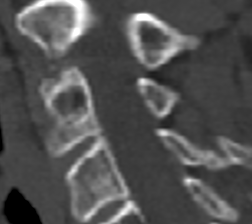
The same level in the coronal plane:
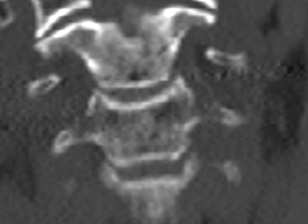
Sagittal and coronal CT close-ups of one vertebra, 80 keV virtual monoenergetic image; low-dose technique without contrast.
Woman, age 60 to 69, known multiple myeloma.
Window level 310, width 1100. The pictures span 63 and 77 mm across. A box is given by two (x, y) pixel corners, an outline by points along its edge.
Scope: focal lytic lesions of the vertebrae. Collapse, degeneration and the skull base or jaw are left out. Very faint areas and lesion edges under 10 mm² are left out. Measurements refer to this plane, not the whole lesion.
Region: cervical spine.
Centered on C3. Also in view: C1, C2, C4 and C5.
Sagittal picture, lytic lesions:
Focal lytic lesion, 8 mm, at (55, 88)-(83, 113).
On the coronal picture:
7 mm focal lytic lesion, at (152, 98)-(180, 122).
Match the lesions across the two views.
The lesion at (55, 88)-(83, 113) (sagittal) is the one at (152, 98)-(180, 122) (coronal): 7 mm front to back, 7 mm side to side, 6 mm tall.